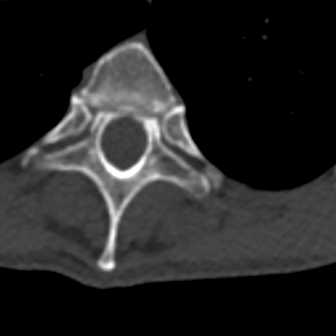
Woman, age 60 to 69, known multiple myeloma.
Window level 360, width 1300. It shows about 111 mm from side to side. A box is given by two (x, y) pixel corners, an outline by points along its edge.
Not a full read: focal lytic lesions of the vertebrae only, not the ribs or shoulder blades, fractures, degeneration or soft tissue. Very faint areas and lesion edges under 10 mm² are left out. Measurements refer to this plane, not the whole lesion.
Axial CT slice, enlarged on the vertebra, conventional image; low-dose, no contrast.
Region: thoracic spine.
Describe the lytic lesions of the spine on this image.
No lytic lesion is recorded on this cut.